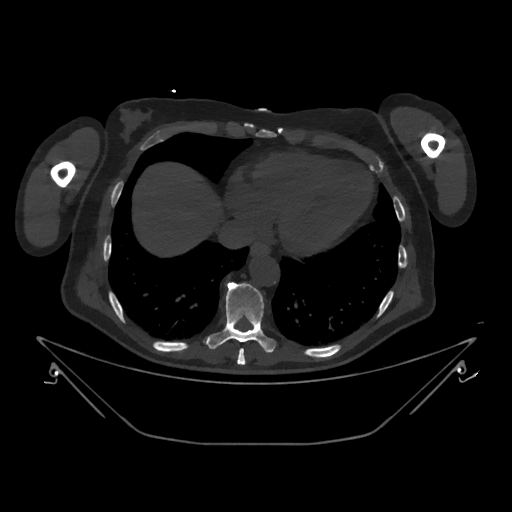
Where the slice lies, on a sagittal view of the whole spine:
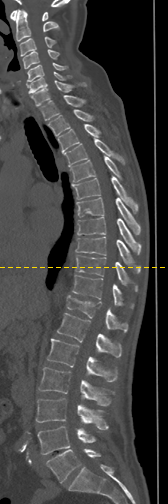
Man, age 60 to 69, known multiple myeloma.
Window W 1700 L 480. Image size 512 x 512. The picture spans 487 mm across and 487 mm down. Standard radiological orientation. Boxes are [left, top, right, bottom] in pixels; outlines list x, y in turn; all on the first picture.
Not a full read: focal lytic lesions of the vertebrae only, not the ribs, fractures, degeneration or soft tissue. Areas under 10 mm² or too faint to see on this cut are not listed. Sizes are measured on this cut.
Top picture: transverse CT image of the body, monoenergetic 40 keV image; unenhanced low-dose dual-energy scan.
Levels in the slice: T9 and T10.
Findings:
No focal lytic lesion is marked on this image.